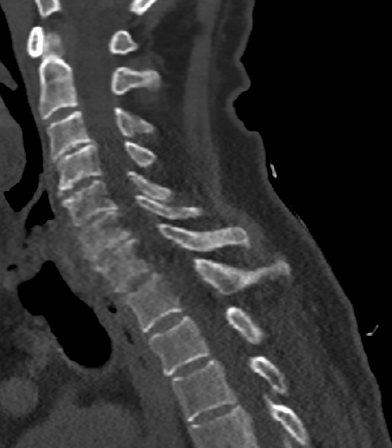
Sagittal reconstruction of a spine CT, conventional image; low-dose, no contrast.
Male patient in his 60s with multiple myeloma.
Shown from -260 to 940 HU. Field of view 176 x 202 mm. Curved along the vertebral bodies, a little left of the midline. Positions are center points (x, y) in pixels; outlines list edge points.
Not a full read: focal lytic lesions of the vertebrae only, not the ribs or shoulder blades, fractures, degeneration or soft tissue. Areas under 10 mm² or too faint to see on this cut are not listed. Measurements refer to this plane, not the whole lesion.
Levels shown: C1 to T4.
Recorded lesions:
[{"label": "osteolytic lesion", "size": "1.0 x 0.4 cm", "location": "center (111, 225)"}]